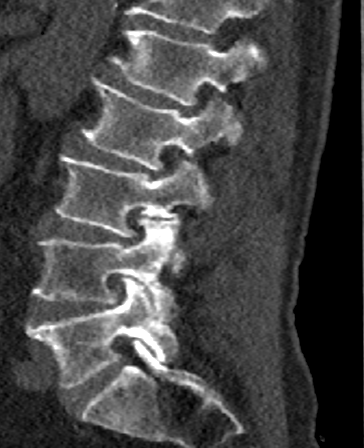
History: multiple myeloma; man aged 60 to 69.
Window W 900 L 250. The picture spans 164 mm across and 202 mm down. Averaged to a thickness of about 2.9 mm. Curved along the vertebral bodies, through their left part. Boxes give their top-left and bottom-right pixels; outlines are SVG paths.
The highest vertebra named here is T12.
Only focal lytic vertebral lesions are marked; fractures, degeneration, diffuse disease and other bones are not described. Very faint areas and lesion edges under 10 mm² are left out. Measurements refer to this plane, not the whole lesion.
Sagittal reconstruction of a spine CT, conventional reconstruction; unenhanced low-dose dual-energy scan.
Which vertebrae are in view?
The image shows T12 to L5.
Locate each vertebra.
T12: x1=126 y1=0 x2=272 y2=32
L1: x1=112 y1=31 x2=264 y2=135
L2: x1=83 y1=80 x2=238 y2=169
L3: x1=57 y1=156 x2=208 y2=271
L4: x1=33 y1=219 x2=177 y2=320
L5: x1=26 y1=278 x2=177 y2=387
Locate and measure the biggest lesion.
16 mm focal osteolytic lesion, outline M142 114L153 115L151 118V136L148 140L135 144L138 139L133 135V127L128 125L134 123L136 118H139Z.
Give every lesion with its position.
6 mm focal osteolytic lesion, at x1=148 y1=3 x2=160 y2=9.
16 mm focal osteolytic lesion, outline M142 114L153 115L151 118V136L148 140L135 144L138 139L133 135V127L128 125L134 123L136 118H139Z.
4 mm focal osteolytic lesion, at x1=92 y1=350 x2=99 y2=356.